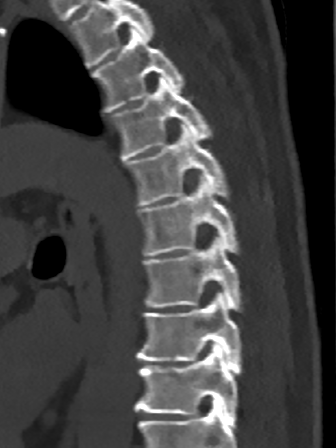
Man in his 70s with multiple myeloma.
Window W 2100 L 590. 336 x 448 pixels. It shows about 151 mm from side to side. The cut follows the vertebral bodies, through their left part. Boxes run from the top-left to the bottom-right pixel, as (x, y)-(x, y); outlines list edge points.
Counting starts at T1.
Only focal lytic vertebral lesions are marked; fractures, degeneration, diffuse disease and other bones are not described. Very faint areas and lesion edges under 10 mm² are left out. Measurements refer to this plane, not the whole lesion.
Sagittal reconstruction of a spine CT, virtual monoenergetic reconstruction at 40 keV; low-dose, no contrast.
The image shows T1 to T10.
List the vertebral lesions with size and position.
| Label | Size on this cut | Position |
|---|---|---|
| focal lytic lesion | 5 x 3 mm | (133, 113)-(143, 119) |
| focal lytic lesion | 7 x 3 mm | (194, 321)-(209, 328) |